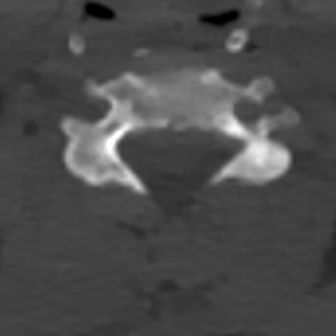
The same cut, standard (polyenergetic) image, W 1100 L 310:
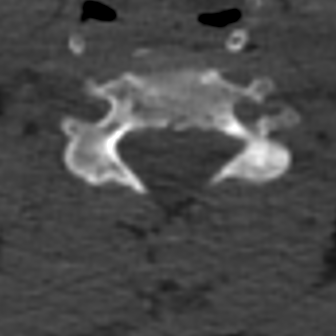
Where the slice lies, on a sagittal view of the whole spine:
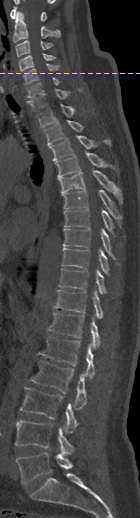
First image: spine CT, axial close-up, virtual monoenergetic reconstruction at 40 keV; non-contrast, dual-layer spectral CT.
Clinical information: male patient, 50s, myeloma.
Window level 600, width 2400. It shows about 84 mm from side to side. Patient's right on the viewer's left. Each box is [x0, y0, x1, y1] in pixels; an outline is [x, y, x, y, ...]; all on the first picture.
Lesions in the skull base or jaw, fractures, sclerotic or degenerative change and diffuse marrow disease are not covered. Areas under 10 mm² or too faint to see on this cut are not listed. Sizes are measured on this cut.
Level: C5.
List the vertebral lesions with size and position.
No lytic lesion is recorded on this cut.